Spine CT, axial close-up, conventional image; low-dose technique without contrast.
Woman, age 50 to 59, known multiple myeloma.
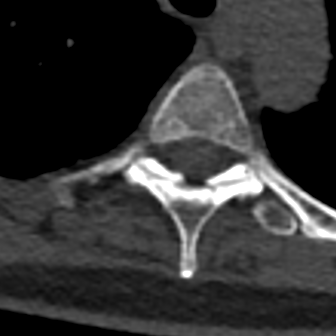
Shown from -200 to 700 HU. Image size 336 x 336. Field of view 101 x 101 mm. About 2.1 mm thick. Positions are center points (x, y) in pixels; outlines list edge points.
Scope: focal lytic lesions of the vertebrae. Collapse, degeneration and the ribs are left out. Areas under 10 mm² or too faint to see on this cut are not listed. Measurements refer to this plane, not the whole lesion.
Thoracic spine.
The slice cuts parts of T4 and T5.
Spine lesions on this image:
0.8 x 0.6 cm focal lytic lesion, outline (182, 204) (202, 209) (203, 212) (194, 224) (187, 224) (181, 218) (178, 208).
Summary: one focal lytic lesion.